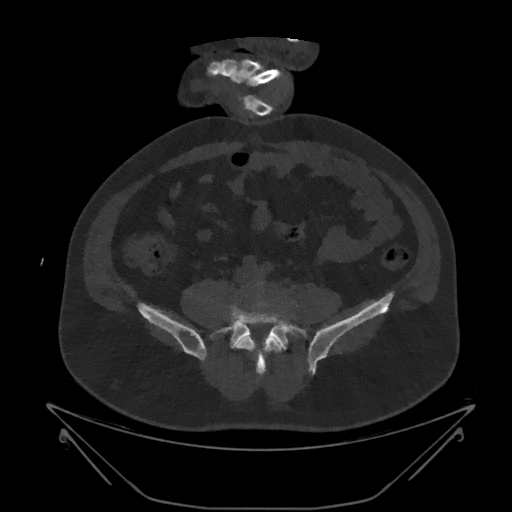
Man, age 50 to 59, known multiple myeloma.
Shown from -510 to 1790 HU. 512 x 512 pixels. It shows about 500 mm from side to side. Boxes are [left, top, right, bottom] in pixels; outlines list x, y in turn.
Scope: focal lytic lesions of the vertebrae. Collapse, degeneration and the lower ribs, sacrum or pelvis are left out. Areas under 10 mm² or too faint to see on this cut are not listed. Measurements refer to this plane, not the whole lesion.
Transverse CT image of the body, virtual monoenergetic reconstruction at 40 keV; low-dose, no contrast.
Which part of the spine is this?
The slice lies in the lumbar spine.
The vertebra's cross-section is at [210, 310, 306, 373].
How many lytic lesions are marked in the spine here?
No focal lytic lesion is marked on this image.